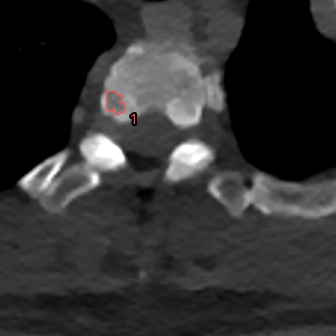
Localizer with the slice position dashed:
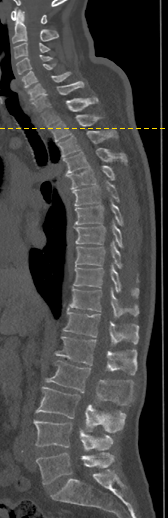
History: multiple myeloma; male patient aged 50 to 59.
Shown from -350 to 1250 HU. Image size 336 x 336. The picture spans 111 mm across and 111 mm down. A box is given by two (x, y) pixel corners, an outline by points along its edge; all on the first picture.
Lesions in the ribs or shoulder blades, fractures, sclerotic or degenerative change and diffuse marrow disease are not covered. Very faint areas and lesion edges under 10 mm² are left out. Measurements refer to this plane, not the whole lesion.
First image: transverse CT image centered on the spine, 40 keV virtual monoenergetic image; low-dose, no contrast.
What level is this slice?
Levels in the slice: T2 and T3.
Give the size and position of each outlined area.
1. 0.8 x 0.6 cm focal lytic lesion, at (107, 92)-(124, 113).